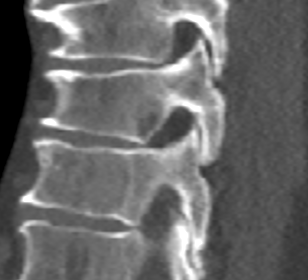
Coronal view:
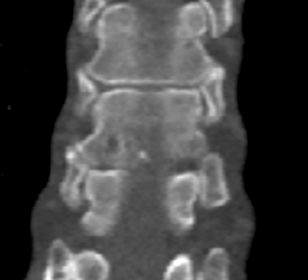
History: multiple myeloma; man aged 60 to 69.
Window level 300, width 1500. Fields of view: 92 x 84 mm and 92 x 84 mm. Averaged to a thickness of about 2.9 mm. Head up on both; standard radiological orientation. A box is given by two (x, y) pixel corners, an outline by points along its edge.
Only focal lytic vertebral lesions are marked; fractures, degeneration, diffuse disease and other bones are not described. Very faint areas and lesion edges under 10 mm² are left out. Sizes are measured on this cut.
Sagittal and coronal CT close-ups of one vertebra, conventional reconstruction; low-dose, no contrast.
Thoracic spine.
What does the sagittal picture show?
6 x 4 mm focal lytic lesion, at (100, 86)-(113, 105). 8 x 4 mm focal lytic lesion, at (137, 112)-(155, 135). Partly shown focal lytic lesion, at (65, 244)-(87, 279).
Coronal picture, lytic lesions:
Focal lytic lesion, 6 x 4 mm, at (102, 134)-(117, 151).
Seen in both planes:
The lesion at (137, 112)-(155, 135) (sagittal) is the one at (102, 134)-(117, 151) (coronal): 6 mm front to back, 5 mm side to side, 7 mm tall.